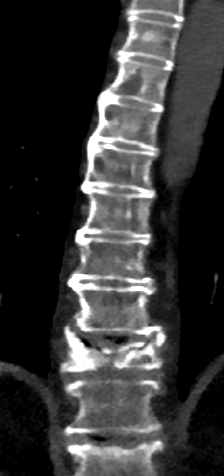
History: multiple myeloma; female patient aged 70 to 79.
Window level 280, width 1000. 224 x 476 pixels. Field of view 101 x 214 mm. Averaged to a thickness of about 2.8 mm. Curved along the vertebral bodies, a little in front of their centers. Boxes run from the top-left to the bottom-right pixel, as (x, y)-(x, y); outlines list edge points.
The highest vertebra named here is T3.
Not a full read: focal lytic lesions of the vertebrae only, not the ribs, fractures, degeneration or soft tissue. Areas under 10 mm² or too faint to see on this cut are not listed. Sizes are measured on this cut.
Coronal reconstruction of a spine CT, monoenergetic 40 keV image; low-dose technique without contrast.
The image shows T3 to L1.
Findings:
15 mm lytic lesion, outline (138, 70) (140, 70) (141, 77) (138, 93) (121, 94) (117, 92) (119, 86) (126, 82). 6 mm lytic lesion, in 2 parts (size of the first), (117, 168)-(130, 180) and (94, 158)-(103, 172). 14 mm lytic lesion, at (123, 198)-(138, 225). 6 mm lytic lesion, in 2 parts (size of the first), (127, 294)-(138, 301) and (114, 293)-(123, 304). Lytic lesion, 19 mm, at (87, 339)-(128, 348).
Total: five lytic lesions. The largest measures 19 mm.